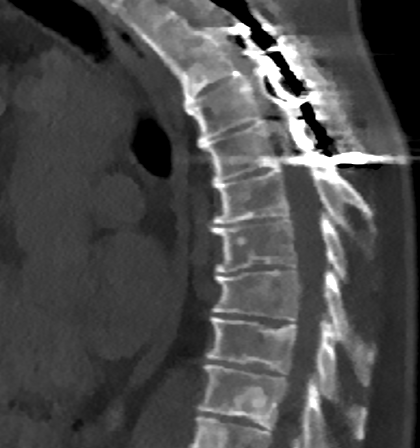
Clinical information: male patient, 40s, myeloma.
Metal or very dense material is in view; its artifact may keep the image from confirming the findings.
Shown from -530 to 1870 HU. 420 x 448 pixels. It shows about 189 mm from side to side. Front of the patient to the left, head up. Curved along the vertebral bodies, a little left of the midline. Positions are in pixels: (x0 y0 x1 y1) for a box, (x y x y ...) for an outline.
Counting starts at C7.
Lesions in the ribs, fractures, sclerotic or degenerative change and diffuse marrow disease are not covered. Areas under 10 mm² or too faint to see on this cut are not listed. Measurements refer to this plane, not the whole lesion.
Sagittal reconstruction of a spine CT, monoenergetic 40 keV image; unenhanced low-dose dual-energy scan.
Vertebrae in view: C7 to T11.
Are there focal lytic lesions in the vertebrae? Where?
Lytic lesion, 6 mm, at (203 107 213 119).
Total: one lytic lesion.